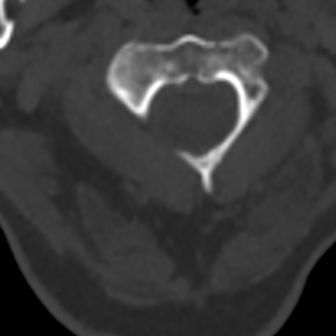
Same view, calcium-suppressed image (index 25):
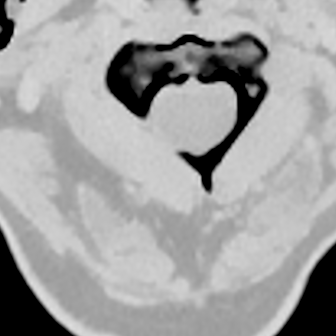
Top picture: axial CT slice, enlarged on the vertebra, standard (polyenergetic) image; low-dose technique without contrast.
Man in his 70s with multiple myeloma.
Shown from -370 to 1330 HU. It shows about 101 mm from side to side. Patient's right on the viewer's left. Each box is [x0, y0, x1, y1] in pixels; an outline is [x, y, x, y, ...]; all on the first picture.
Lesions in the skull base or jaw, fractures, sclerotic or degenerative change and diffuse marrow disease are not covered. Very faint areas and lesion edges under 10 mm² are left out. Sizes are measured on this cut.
Level: C2.
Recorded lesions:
| Finding | Size | Location |
|---|---|---|
| lytic lesion | 11 x 6 mm | outline [180, 45, 197, 45, 201, 51, 196, 53, 189, 48, 185, 52, 184, 66, 180, 57, 166, 55] |